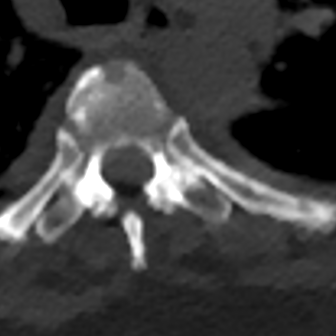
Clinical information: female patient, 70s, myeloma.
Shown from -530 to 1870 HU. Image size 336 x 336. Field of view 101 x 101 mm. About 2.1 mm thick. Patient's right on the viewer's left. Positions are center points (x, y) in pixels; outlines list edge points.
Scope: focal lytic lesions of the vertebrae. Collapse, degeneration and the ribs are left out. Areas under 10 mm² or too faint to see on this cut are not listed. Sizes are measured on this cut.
Transverse CT image centered on the spine, 40 keV virtual monoenergetic image; low-dose technique without contrast.
The slice lies in the thoracic spine.
The slice cuts parts of T4 and T5.
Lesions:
Focal lytic lesion, 8 x 6 mm, at center (114, 72).